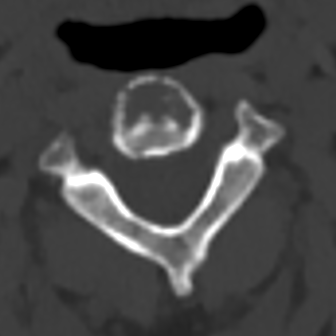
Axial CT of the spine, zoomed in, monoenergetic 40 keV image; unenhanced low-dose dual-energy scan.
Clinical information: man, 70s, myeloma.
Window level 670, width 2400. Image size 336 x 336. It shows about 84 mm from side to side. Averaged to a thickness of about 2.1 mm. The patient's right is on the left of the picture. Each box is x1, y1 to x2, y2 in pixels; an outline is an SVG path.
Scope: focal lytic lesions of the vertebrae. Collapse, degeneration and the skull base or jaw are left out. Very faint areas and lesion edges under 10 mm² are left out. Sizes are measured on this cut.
The slice passes through C2.
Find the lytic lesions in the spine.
1.4 x 0.9 cm lytic lesion, at x1=125 y1=84 x2=171 y2=122.
In all, one lytic lesion on this image.